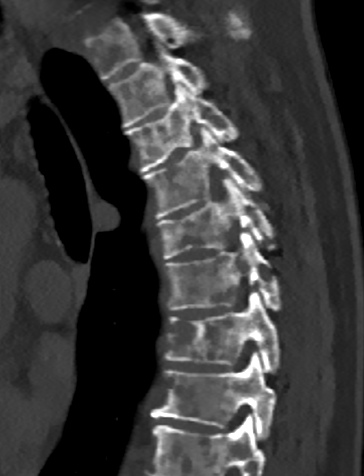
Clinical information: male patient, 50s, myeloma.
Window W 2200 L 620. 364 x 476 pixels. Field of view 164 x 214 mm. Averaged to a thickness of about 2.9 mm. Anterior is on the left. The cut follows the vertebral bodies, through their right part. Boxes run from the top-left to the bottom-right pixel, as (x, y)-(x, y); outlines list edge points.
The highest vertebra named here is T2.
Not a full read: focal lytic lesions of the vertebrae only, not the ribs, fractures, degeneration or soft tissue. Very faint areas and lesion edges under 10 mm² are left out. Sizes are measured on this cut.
Sagittal CT reformat of the spine, virtual monoenergetic reconstruction at 40 keV; low-dose technique without contrast.
Levels shown: T2 to T10.
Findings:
- Partly shown focal lytic lesion, in 3 parts, outline (22, 0) (120, 0) (117, 11) (120, 17) (114, 18) (112, 25) (102, 26) (98, 34) (92, 34) (89, 29) (82, 32) (80, 41) (85, 50) (96, 53) (88, 59) (55, 45) (46, 34) (36, 30) (19, 7), (103, 46)-(119, 71) and (90, 63)-(100, 74).
- 0.8 x 0.4 cm focal lytic lesion, at (121, 83)-(131, 98).
- 0.6 x 0.3 cm focal lytic lesion, in 2 parts (size of the first), (164, 135)-(177, 141) and (143, 127)-(150, 135).
- 0.8 x 0.6 cm focal lytic lesion, at (164, 165)-(179, 181).
- 1.2 x 0.6 cm focal lytic lesion, at (177, 235)-(204, 248).
- 0.6 x 0.3 cm focal lytic lesion, at (188, 286)-(198, 293).
- 1.1 x 0.5 cm focal lytic lesion, at (212, 288)-(236, 302).
- 1.4 x 1.1 cm focal lytic lesion, in 2 parts (size of the first), (170, 320)-(195, 350) and (205, 323)-(217, 360).
- 0.5 x 0.4 cm focal lytic lesion, at (222, 319)-(232, 327).
- 1.7 x 0.9 cm focal lytic lesion, outline (177, 385) (191, 387) (194, 392) (191, 399) (197, 404) (197, 416) (187, 415) (195, 408) (192, 404) (189, 404) (186, 409) (181, 409) (179, 407) (184, 402) (175, 393) (175, 387).
- Partly shown focal lytic lesion, in 2 parts, (181, 457)-(191, 475) and (173, 445)-(181, 457).
- 0.6 x 0.5 cm focal lytic lesion, at (199, 437)-(210, 448).